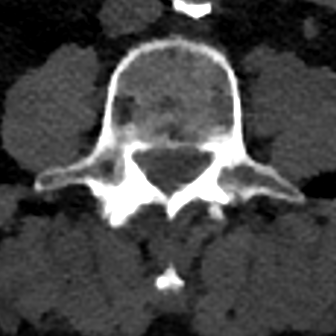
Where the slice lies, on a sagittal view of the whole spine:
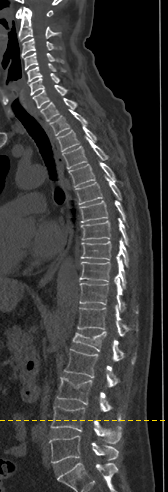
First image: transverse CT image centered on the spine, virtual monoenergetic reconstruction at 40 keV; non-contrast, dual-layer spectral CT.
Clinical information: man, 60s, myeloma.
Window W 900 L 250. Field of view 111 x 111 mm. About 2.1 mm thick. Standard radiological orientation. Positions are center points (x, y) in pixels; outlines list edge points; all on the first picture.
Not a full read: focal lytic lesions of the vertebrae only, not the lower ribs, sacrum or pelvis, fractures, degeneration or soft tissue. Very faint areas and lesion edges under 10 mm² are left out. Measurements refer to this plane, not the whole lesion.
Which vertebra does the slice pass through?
Levels in the slice: L3 and L4.
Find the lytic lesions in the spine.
- 10 x 6 mm osteolytic lesion, at center (123, 110).